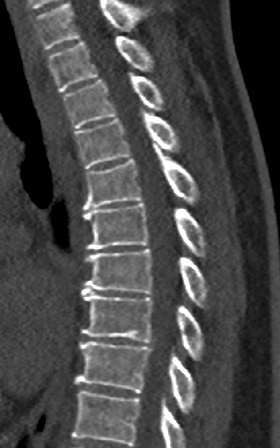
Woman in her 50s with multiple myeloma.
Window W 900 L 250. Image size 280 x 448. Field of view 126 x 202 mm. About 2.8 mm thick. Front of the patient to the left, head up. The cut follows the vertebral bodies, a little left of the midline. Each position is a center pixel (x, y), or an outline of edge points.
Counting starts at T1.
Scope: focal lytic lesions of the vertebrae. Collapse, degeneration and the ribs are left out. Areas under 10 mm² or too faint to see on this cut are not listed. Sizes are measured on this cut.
Sagittal CT reformat of the spine, standard (polyenergetic) image; low-dose technique without contrast.
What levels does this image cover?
Levels shown: T1 to T10.
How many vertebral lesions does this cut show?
Three focal lytic lesions.
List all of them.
Focal lytic lesion, 4 mm, at center (46, 38).
Focal lytic lesion, 6 mm, at center (64, 78).
Focal lytic lesion, 5 mm, at center (148, 93).